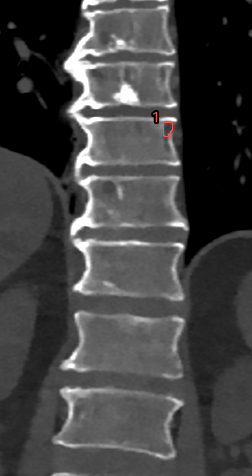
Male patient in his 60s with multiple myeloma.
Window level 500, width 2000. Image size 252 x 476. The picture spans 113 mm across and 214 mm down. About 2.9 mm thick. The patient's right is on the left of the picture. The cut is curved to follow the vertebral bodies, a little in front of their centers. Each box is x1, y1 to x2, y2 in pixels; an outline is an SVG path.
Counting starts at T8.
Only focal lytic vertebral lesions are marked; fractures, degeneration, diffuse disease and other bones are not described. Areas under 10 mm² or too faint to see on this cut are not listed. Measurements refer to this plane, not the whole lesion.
Spine CT, coronal reformat, virtual monoenergetic reconstruction at 40 keV; unenhanced low-dose dual-energy scan.
Vertebrae in view: T8 to L2.
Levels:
T8: x1=66 y1=6 x2=174 y2=64
T9: x1=66 y1=62 x2=176 y2=111
T10: x1=74 y1=115 x2=180 y2=171
T11: x1=70 y1=175 x2=186 y2=234
T12: x1=73 y1=238 x2=182 y2=299
L1: x1=62 y1=312 x2=184 y2=378
L2: x1=53 y1=388 x2=182 y2=457
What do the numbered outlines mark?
1. Lytic lesion, 6 x 3 mm, at x1=164 y1=123 x2=171 y2=135.